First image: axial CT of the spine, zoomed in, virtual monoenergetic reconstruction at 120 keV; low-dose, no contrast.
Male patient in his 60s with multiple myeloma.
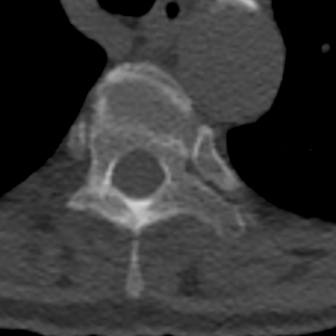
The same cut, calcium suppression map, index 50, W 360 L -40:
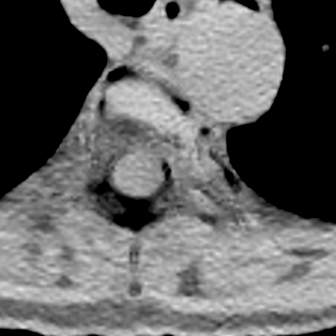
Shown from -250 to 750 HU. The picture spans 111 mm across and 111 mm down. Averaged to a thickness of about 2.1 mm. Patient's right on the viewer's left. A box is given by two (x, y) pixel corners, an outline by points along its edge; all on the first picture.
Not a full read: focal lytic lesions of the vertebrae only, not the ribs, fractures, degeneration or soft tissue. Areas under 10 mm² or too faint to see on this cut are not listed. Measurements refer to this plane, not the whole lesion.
The slice lies in the thoracic spine.
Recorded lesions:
No focal lytic lesion is marked on this image.